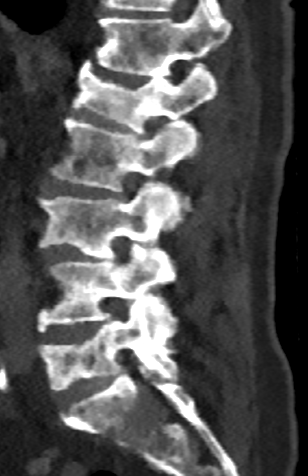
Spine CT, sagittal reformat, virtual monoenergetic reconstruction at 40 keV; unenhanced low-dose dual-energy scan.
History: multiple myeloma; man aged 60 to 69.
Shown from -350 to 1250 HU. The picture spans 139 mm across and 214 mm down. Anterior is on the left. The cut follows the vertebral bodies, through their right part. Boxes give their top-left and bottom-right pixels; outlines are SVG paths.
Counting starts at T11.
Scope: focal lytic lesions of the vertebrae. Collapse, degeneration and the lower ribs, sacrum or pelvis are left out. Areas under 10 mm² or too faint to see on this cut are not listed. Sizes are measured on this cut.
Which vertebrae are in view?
Vertebrae in view: T11 to L5.
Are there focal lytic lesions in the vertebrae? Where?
- Focal osteolytic lesion, 8 x 5 mm, at x1=73 y1=159 x2=86 y2=171.
- Focal osteolytic lesion, 8 x 6 mm, at x1=70 y1=303 x2=88 y2=317.
- Focal osteolytic lesion, 5 x 3 mm, at x1=66 y1=354 x2=73 y2=364.
- Focal osteolytic lesion, 5 x 3 mm, at x1=86 y1=355 x2=94 y2=364.